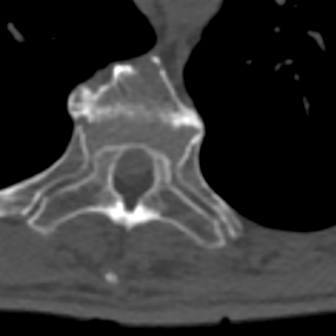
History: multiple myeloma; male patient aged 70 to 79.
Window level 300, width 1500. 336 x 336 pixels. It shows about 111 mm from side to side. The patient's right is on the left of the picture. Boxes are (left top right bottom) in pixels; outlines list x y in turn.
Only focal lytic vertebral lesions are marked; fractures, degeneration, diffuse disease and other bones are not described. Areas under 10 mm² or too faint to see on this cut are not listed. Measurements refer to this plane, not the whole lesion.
Axial CT of the spine, zoomed in, standard (polyenergetic) image; low-dose, no contrast.
Thoracic spine.
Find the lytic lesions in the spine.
No focal lytic lesion is marked on this image.